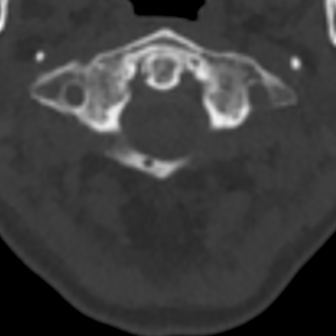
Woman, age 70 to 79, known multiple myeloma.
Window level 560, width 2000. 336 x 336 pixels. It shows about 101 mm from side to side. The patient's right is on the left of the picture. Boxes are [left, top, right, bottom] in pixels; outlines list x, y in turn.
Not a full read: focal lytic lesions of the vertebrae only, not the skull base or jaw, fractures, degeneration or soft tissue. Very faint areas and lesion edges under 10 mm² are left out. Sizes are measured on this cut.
Transverse CT image centered on the spine, standard (polyenergetic) image; non-contrast, dual-layer spectral CT.
Levels in the slice: C1 and C2.
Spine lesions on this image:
No focal lytic lesion is marked on this image.